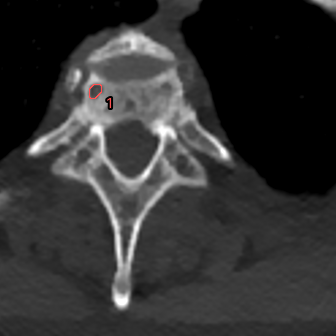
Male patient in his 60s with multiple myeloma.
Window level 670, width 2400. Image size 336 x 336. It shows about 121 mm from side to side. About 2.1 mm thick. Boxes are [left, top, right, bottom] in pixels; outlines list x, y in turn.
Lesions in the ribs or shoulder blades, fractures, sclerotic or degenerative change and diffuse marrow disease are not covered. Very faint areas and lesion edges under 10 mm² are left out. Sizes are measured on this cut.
Axial CT slice, enlarged on the vertebra, monoenergetic 40 keV image; low-dose, no contrast.
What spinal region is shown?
The slice lies in the thoracic spine.
The slice cuts parts of T1, T2 and T3.
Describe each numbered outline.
1. Focal lytic lesion, 5 x 3 mm, at [90, 85, 100, 97].